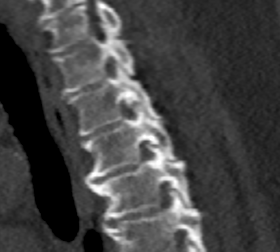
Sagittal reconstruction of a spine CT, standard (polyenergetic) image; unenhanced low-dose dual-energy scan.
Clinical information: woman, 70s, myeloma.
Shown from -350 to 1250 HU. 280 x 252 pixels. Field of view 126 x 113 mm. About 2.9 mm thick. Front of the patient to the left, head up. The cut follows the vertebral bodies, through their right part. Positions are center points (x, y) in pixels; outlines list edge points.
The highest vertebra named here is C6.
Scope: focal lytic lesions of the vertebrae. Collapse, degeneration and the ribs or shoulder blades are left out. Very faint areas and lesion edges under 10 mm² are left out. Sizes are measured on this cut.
Levels shown: C6 to T5.
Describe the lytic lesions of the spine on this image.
Partly visible focal lytic lesion, at center (58, 3). 8 x 4 mm focal lytic lesion, at center (107, 100). Focal lytic lesion, 10 x 5 mm, at center (109, 143).
Summary: three focal lytic lesions.